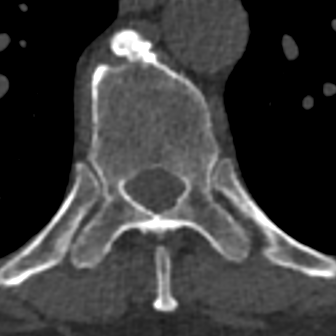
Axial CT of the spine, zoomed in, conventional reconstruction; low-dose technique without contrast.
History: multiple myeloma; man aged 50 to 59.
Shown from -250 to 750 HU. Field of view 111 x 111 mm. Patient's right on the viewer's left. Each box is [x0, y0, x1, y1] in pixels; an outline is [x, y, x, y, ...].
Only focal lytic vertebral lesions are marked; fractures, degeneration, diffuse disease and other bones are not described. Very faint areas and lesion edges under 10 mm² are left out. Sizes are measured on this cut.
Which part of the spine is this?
Region: thoracic spine.
Vertebra: [71, 30, 249, 267].
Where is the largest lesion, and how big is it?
10 x 4 mm focal osteolytic lesion, at [127, 67, 157, 80].
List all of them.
- 5 x 4 mm focal osteolytic lesion, at [111, 201, 123, 215].
- 10 x 4 mm focal osteolytic lesion, at [127, 67, 157, 80].